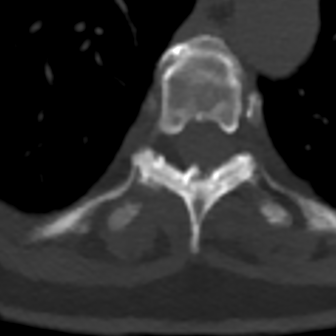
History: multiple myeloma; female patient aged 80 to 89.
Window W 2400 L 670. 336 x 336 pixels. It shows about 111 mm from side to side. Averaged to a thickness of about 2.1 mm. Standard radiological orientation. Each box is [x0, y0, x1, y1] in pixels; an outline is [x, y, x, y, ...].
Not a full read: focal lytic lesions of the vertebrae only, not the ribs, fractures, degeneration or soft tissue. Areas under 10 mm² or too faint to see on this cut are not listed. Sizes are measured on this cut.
Axial CT slice, enlarged on the vertebra, monoenergetic 40 keV image; low-dose technique without contrast.
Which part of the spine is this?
Region: thoracic spine.
The slice cuts parts of T4, T5 and T6.
The vertebra's cross-section is at [142, 63, 252, 245].
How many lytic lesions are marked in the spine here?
No lytic lesion was outlined on this cut.